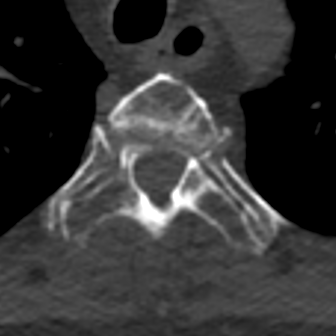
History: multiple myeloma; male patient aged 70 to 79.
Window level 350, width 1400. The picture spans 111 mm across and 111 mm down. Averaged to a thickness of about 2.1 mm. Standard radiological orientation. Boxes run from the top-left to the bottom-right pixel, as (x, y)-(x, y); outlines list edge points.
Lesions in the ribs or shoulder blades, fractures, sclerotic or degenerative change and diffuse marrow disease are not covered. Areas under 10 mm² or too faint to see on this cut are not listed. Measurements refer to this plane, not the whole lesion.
Spine CT, axial close-up, conventional image; low-dose technique without contrast.
Thoracic spine.
The slice cuts parts of T3 and T4.
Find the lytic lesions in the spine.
Focal osteolytic lesion, 13 x 8 mm, at (152, 83)-(189, 111).
Focal osteolytic lesion, 4 x 3 mm, at (199, 121)-(209, 134).